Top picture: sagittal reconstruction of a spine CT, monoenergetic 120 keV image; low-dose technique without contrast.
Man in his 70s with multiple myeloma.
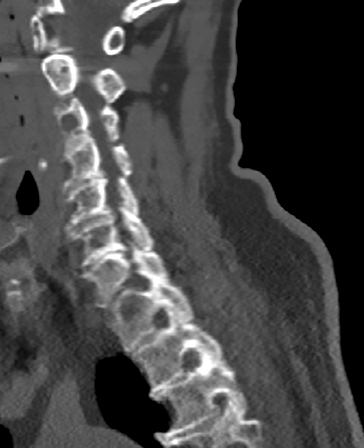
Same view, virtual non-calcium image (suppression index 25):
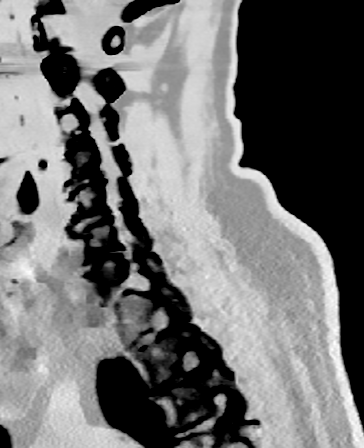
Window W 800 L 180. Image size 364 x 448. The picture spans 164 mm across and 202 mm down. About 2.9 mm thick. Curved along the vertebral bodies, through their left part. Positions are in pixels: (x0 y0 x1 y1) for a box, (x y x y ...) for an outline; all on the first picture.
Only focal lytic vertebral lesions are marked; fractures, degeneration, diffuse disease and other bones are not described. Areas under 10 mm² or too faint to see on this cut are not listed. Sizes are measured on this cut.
Levels shown: C1 to T4.
Levels:
C1: (31 15 124 55)
C2: (43 54 124 101)
C3: (56 98 118 144)
C4: (64 135 131 186)
C5: (67 176 137 231)
C6: (69 212 152 265)
C7: (84 246 165 306)
T1: (112 277 191 350)
T2: (134 309 224 392)
T3: (157 352 247 437)
T4: (169 402 261 447)
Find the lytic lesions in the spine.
[{"label": "focal osteolytic lesion", "size": "8 x 7 mm", "location": "(62 115 76 130)"},
{"label": "focal osteolytic lesion", "size": "9 x 2 mm", "location": "(80 191 88 209)"},
{"label": "focal osteolytic lesion", "size": "11 x 8 mm", "location": "(121 304 138 328)"},
{"label": "focal osteolytic lesion", "size": "partly shown", "location": "(201 436 211 447)"}]